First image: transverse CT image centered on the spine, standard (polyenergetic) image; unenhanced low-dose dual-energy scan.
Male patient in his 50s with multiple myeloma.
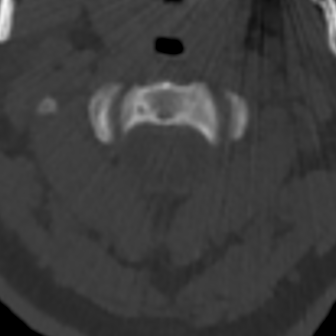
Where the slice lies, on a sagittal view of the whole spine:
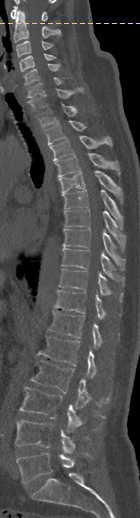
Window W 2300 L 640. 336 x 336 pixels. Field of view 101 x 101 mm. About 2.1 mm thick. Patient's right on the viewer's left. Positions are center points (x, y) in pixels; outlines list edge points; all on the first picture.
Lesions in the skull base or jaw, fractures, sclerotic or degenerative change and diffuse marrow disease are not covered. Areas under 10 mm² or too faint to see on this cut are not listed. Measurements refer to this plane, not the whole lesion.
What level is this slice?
Levels in the slice: C1 and C2.
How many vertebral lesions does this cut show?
No lytic lesion was outlined on this cut.